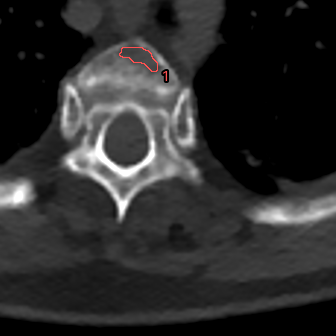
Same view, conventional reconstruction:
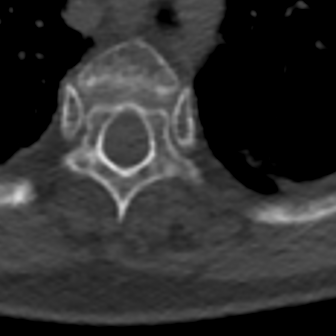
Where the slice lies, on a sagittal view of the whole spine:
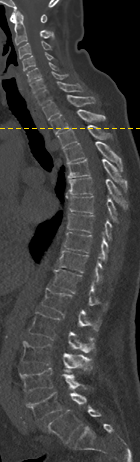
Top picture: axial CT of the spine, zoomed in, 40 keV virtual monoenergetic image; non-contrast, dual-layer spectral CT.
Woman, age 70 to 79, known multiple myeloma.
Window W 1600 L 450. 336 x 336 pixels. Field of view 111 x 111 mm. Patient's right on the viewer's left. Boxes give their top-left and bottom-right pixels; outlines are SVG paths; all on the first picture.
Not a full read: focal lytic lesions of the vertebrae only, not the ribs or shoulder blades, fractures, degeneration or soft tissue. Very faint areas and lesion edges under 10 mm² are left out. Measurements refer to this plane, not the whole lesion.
Levels in the slice: T2 and T3.
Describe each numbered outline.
1. Osteolytic lesion, 1.3 x 0.5 cm, outline M123 48H141L147 51L156 63V69L152 70L144 62L134 61L129 56L121 55Z.